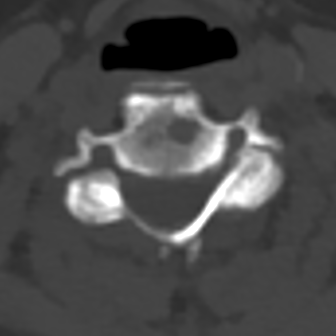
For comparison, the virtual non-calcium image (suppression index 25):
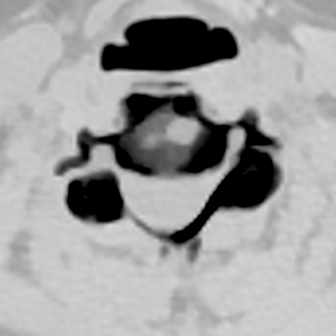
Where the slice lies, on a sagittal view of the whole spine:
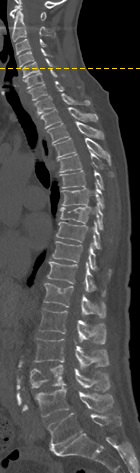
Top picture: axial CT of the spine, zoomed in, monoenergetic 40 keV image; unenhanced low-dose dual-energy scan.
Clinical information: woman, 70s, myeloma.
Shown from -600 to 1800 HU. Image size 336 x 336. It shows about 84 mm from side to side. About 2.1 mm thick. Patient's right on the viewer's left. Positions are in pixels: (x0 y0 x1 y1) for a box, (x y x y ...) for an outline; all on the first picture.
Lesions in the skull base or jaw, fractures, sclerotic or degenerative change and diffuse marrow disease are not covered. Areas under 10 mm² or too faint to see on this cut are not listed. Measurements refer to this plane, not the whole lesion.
The slice cuts parts of C5 and C6.
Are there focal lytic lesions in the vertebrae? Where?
| Finding | Size | Location |
|---|---|---|
| osteolytic lesion | 9 by 6 mm | outline (175 118 184 121 196 119 200 126 200 131 186 144 167 135 167 127) |